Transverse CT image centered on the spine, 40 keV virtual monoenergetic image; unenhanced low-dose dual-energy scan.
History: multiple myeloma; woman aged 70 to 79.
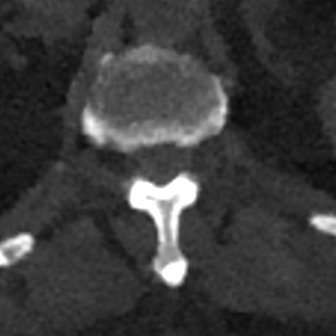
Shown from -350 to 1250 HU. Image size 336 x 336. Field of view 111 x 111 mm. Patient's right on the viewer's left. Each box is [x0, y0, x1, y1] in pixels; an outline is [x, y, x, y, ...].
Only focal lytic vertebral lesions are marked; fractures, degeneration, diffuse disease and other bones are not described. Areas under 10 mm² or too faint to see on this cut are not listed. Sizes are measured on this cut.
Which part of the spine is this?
The slice lies in the thoracic spine.
This is T12.
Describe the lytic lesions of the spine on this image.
No lytic lesion is recorded on this cut.